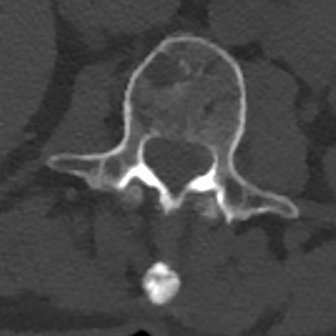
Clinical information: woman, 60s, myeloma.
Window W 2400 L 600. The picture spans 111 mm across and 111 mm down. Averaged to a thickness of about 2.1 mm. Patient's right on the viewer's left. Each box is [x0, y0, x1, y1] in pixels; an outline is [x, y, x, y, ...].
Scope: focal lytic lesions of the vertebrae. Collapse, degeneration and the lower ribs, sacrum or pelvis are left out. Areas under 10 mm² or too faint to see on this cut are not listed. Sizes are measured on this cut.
Axial CT of the spine, zoomed in, 40 keV virtual monoenergetic image; unenhanced low-dose dual-energy scan.
The slice lies in the lumbar spine.
The vertebra's cross-section is at [47, 35, 297, 220].
Recorded lesions:
Lytic lesion, 6 x 3 mm, seen as 2 separate areas, of which the first was measured, [135, 110, 151, 124] and [136, 101, 151, 109]. Lytic lesion, 13 x 11 mm, outline [160, 53, 176, 60, 183, 78, 156, 87, 150, 79, 145, 78, 145, 68]. Lytic lesion, 8 x 4 mm, at [203, 57, 222, 74].
Total: three lytic lesions. The largest measures 13 x 11 mm.